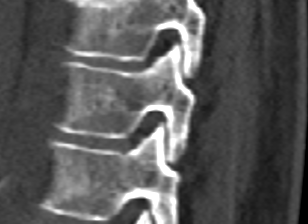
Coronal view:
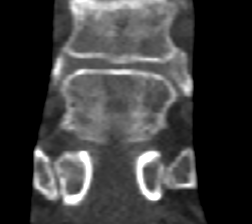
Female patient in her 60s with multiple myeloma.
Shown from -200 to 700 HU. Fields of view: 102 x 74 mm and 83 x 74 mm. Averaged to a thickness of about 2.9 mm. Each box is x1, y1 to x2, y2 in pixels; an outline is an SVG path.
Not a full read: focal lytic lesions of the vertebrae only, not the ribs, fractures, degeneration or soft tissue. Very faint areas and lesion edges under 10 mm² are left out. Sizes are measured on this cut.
Spine CT, one level in sagittal and coronal reformats, conventional reconstruction; unenhanced low-dose dual-energy scan.
Region: thoracic spine.
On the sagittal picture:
6 mm lytic lesion, at x1=125 y1=92 x2=142 y2=110.
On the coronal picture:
- 5 mm lytic lesion, at x1=139 y1=40 x2=151 y2=55.
- 10 mm lytic lesion, at x1=104 y1=76 x2=133 y2=92.
- 8 mm lytic lesion, at x1=146 y1=91 x2=168 y2=112.
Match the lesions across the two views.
Sagittal x1=125 y1=92 x2=142 y2=110 matches coronal x1=146 y1=91 x2=168 y2=112; AP 6 mm, transverse 7 mm, craniocaudal 7 mm.